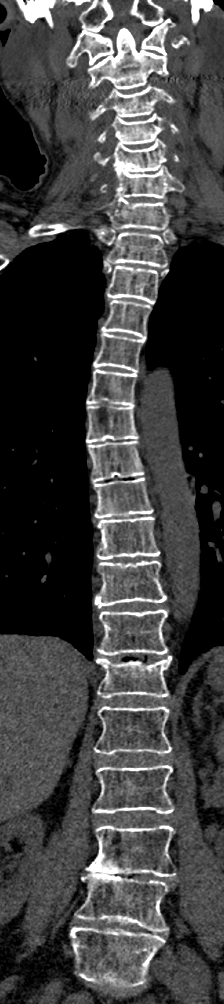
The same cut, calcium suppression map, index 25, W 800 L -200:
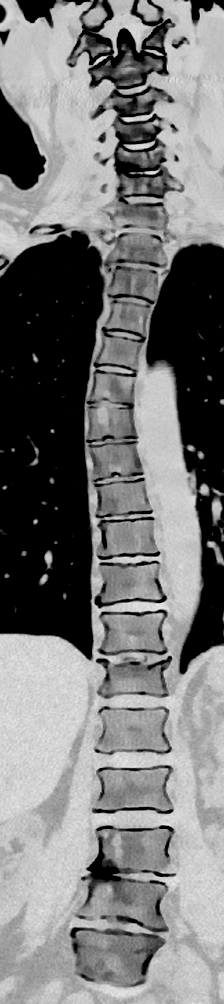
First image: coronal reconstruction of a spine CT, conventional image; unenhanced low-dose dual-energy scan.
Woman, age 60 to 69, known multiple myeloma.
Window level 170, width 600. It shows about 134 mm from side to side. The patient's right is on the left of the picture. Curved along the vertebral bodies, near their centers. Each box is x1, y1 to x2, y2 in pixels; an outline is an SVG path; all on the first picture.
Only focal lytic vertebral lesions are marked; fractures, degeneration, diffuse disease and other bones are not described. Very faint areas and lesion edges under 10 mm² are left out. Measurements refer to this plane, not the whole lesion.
Vertebrae in view: C1 to L5.
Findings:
9 x 2 mm lytic lesion, at x1=121 y1=68 x2=135 y2=71. Lytic lesion, 9 x 5 mm, at x1=139 y1=92 x2=151 y2=101. Lytic lesion, 5 x 4 mm, at x1=125 y1=187 x2=131 y2=193. 5 x 3 mm lytic lesion, at x1=103 y1=352 x2=107 y2=359. 9 x 5 mm lytic lesion, at x1=95 y1=387 x2=109 y2=396. 15 x 7 mm lytic lesion, at x1=96 y1=407 x2=107 y2=430. 5 x 3 mm lytic lesion, at x1=130 y1=636 x2=135 y2=643. 11 x 6 mm lytic lesion, at x1=150 y1=729 x2=160 y2=744. Lytic lesion, 8 x 6 mm, at x1=112 y1=832 x2=121 y2=844. 6 x 5 mm lytic lesion, at x1=114 y1=849 x2=122 y2=856. 4 x 3 mm lytic lesion, at x1=106 y1=886 x2=110 y2=892. Lytic lesion, 4 x 3 mm, at x1=87 y1=936 x2=91 y2=942.
Summary: twelve lytic lesions. Largest: 15 x 7 mm.